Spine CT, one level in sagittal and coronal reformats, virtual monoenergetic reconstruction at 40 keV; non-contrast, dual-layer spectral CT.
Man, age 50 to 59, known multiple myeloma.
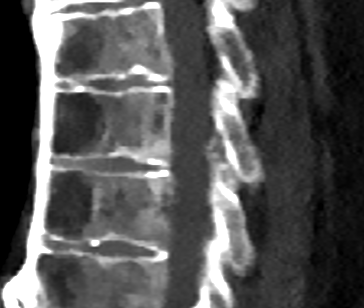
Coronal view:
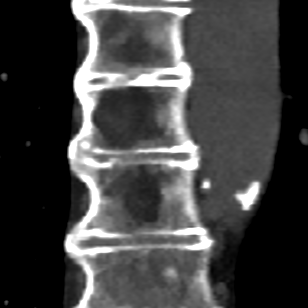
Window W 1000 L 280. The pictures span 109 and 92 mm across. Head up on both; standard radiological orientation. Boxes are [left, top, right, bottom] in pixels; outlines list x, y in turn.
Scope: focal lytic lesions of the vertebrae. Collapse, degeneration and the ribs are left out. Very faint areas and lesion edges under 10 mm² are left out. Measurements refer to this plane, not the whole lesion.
Thoracic spine.
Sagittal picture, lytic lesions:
Osteolytic lesion, 17 mm, outline [82, 24, 91, 27, 94, 35, 88, 46, 94, 51, 91, 64, 84, 71, 64, 75, 57, 70, 60, 49].
Osteolytic lesion, 20 mm, outline [75, 92, 90, 94, 101, 106, 104, 123, 100, 129, 101, 138, 72, 154, 54, 151, 53, 137, 56, 131, 53, 125, 57, 118, 57, 99, 61, 93].
Osteolytic lesion, 6 mm, seen as 2 separate areas, of which the first was measured, [152, 112, 163, 132] and [154, 92, 166, 103].
Osteolytic lesion, 20 mm, outline [69, 170, 80, 172, 82, 181, 91, 187, 91, 215, 78, 235, 64, 233, 59, 227, 47, 226, 47, 208, 53, 190, 53, 179].
Osteolytic lesion, partly visible, outline [47, 254, 54, 258, 69, 258, 82, 269, 81, 275, 74, 279, 67, 278, 65, 281, 66, 287, 75, 296, 72, 304, 67, 307, 61, 306, 60, 298, 37, 268, 37, 260].
Osteolytic lesion, partly visible, outline [115, 288, 134, 290, 124, 294, 123, 299, 118, 301, 118, 305, 122, 307, 107, 307, 111, 289].
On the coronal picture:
- Osteolytic lesion, 22 mm, outline [114, 12, 136, 21, 147, 21, 144, 38, 154, 47, 160, 47, 165, 54, 155, 67, 149, 64, 146, 67, 140, 64, 130, 65, 114, 61, 110, 56, 106, 57, 99, 46, 99, 27, 106, 15].
- Osteolytic lesion, 23 mm, outline [130, 86, 142, 86, 150, 92, 163, 94, 163, 102, 154, 111, 154, 120, 163, 129, 163, 136, 137, 139, 130, 147, 113, 147, 106, 144, 93, 122, 93, 111, 105, 91].
- Osteolytic lesion, 20 mm, outline [137, 164, 147, 165, 150, 172, 161, 171, 166, 178, 162, 178, 158, 184, 160, 208, 156, 221, 147, 221, 131, 228, 122, 199, 103, 191, 113, 180].
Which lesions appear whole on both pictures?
Sagittal [57, 24, 94, 75] matches coronal [99, 12, 165, 67]; AP 11 mm, transverse 20 mm, craniocaudal 17 mm.
Sagittal [53, 92, 104, 154] matches coronal [93, 86, 163, 147]; AP 15 mm, transverse 21 mm, craniocaudal 19 mm.
The lesion at [47, 170, 91, 235] (sagittal) is the one at [103, 164, 166, 228] (coronal): 13 mm front to back, 19 mm side to side, 20 mm tall.